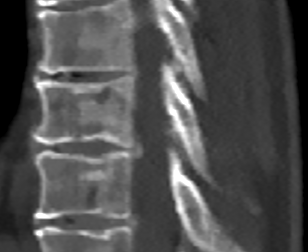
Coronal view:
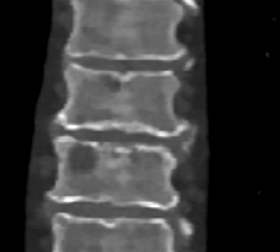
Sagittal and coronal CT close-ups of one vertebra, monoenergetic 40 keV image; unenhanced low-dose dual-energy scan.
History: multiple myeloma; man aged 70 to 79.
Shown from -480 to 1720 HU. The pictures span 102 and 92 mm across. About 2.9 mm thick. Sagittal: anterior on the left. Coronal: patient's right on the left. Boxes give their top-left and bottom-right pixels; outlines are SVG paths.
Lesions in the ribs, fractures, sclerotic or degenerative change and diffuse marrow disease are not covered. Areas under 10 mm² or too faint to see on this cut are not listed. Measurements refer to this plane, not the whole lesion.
The pictures show the thoracic spine.
Centered on T8. Neighbors in view: T7, T9 and T10.
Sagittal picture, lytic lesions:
[{"label": "focal lytic lesion", "size": "6 mm", "location": "x1=50 y1=99 x2=63 y2=115"},
{"label": "focal lytic lesion", "size": "7 mm", "location": "x1=94 y1=86 x2=109 y2=103"},
{"label": "focal lytic lesion", "size": "8 mm", "location": "x1=87 y1=186 x2=97 y2=207"}]
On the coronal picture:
[{"label": "focal lytic lesion", "size": "7 mm", "location": "x1=104 y1=75 x2=119 y2=92"},
{"label": "focal lytic lesion", "size": "10 mm", "location": "outline M76 146L88 147L96 156V161L87 172H76L70 166V152Z"}]
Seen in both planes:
Sagittal x1=94 y1=86 x2=109 y2=103 matches coronal x1=104 y1=75 x2=119 y2=92; AP 5 mm, transverse 5 mm, craniocaudal 6 mm.